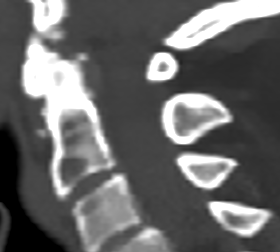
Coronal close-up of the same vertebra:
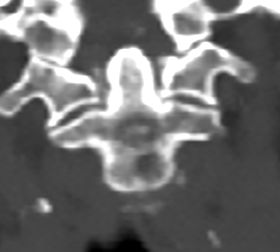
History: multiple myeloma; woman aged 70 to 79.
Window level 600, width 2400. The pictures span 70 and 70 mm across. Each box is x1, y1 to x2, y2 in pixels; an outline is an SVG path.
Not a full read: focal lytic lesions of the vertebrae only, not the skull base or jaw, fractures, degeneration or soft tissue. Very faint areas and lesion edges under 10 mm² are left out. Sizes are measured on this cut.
Spine CT, one level in sagittal and coronal reformats, 40 keV virtual monoenergetic image; unenhanced low-dose dual-energy scan.
Region: cervical spine.
Centered on C2. Also in view: C1, C3 and C4.
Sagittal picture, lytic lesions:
Focal lytic lesion, 7 mm, at x1=61 y1=154 x2=83 y2=181.
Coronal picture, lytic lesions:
Focal lytic lesion, 7 mm, at x1=134 y1=150 x2=158 y2=175.
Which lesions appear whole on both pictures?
The lesion at x1=61 y1=154 x2=83 y2=181 (sagittal) is the one at x1=134 y1=150 x2=158 y2=175 (coronal): 6 mm front to back, 6 mm side to side, 7 mm tall.